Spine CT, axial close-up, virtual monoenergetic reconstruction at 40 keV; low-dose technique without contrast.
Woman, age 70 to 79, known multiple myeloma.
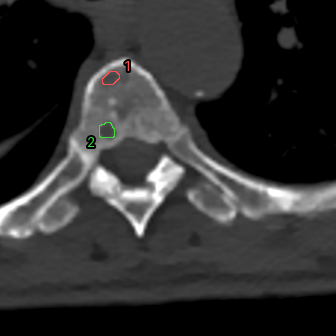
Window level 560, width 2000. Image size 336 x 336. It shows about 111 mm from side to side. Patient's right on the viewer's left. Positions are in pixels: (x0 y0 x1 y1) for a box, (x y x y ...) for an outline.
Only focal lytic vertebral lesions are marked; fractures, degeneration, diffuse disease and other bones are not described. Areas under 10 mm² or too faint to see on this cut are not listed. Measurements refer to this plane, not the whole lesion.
The slice lies in the thoracic spine.
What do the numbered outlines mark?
1. 6 by 3 mm lytic lesion, at (103 72 118 83).
2. 5 by 4 mm lytic lesion, at (100 123 113 136).